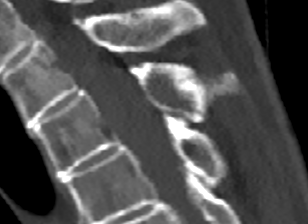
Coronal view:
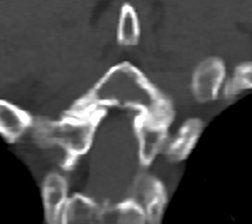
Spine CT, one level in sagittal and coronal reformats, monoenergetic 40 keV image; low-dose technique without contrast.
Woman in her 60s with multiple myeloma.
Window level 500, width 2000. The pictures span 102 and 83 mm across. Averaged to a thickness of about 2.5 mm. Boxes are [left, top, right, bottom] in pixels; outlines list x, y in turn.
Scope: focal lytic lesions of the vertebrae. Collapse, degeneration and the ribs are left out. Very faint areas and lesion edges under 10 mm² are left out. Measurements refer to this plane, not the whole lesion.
The pictures show the thoracic spine.
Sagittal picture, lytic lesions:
- Osteolytic lesion, 0.8 x 0.3 cm, at [56, 134, 67, 157].
- Osteolytic lesion, 1.6 x 0.7 cm, outline [156, 76, 166, 80, 177, 94, 186, 98, 190, 102, 190, 108, 172, 107, 165, 102, 158, 101, 149, 90, 149, 81].
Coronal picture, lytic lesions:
- Osteolytic lesion, 1.7 x 0.9 cm, at [100, 73, 149, 104].
- Osteolytic lesion, partly visible, outline [77, 202, 83, 203, 88, 209, 87, 218, 94, 215, 100, 219, 108, 214, 115, 214, 116, 223, 76, 223, 79, 218].
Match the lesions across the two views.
Sagittal [149, 76, 190, 109] matches coronal [100, 73, 149, 104].